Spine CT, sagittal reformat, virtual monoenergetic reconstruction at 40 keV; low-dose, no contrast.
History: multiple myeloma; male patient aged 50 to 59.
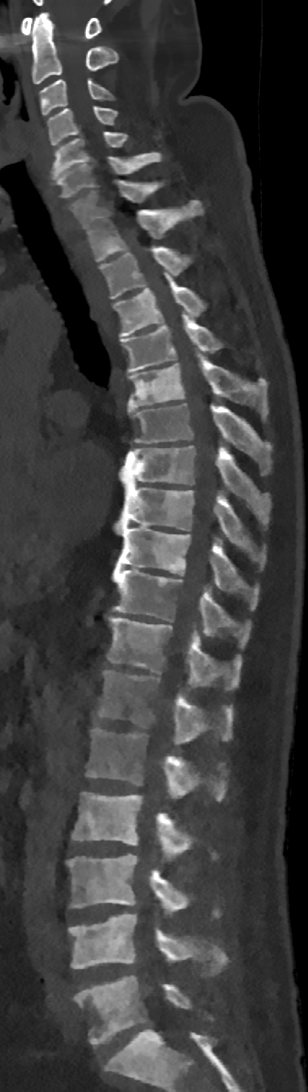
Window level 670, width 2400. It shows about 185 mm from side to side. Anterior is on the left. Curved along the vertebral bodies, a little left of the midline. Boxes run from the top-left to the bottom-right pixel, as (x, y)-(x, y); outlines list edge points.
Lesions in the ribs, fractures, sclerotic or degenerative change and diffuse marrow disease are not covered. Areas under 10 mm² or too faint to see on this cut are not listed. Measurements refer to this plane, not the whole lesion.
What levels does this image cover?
Vertebrae in view: C1 to L5.
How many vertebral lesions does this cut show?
Three focal osteolytic lesions.
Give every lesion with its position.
Focal osteolytic lesion, 7 x 5 mm, at (122, 707)-(130, 718).
Focal osteolytic lesion, 7 x 6 mm, at (75, 887)-(85, 897).
Focal osteolytic lesion, 20 x 11 mm, at (83, 997)-(103, 1028).